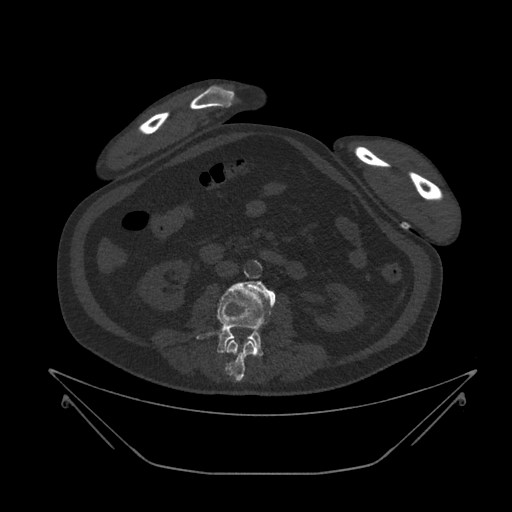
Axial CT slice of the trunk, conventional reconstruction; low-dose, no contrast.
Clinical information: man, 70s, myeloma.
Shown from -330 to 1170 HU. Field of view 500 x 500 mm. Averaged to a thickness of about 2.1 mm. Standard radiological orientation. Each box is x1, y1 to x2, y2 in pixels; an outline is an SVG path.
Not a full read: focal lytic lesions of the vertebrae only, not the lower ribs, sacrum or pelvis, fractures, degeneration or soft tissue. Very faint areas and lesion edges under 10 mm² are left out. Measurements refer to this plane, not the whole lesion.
Region: lumbar spine.
Recorded lesions:
No lytic lesion is recorded on this cut.